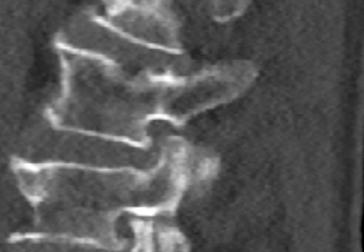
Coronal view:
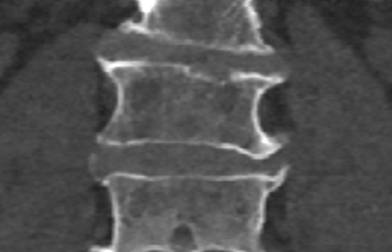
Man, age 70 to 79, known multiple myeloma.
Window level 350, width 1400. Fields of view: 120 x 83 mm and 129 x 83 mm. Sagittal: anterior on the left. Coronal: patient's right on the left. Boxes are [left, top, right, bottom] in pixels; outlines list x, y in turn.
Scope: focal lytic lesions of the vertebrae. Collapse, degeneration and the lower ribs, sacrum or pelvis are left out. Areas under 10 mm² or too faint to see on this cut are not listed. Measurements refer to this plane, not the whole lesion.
Spine CT, one level in sagittal and coronal reformats, standard (polyenergetic) image; low-dose technique without contrast.
The pictures show the lumbar spine.
The pictures are centered on L3. Neighbors in view: L2, L4 and L5.
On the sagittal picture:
- 2.8 x 1.0 cm osteolytic lesion, outline [91, 71, 97, 71, 106, 85, 123, 86, 125, 98, 132, 98, 147, 92, 152, 96, 154, 103, 137, 102, 134, 104, 135, 109, 130, 109, 129, 105, 121, 100, 99, 102, 82, 93, 76, 85, 76, 76, 86, 79].
- 1.8 x 0.6 cm osteolytic lesion, outline [215, 82, 219, 82, 222, 87, 208, 100, 196, 103, 184, 111, 176, 111, 170, 106, 178, 97, 190, 92, 199, 84, 206, 83, 213, 86].
- 0.7 x 0.4 cm osteolytic lesion, at [40, 209, 57, 222].
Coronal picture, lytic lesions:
- 1.2 x 0.9 cm osteolytic lesion, at [130, 78, 161, 109].
- 0.9 x 0.6 cm osteolytic lesion, at [221, 85, 240, 109].
- 0.7 x 0.6 cm osteolytic lesion, at [173, 227, 191, 245].
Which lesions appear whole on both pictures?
Sagittal [75, 71, 154, 109] matches coronal [130, 78, 161, 109]; AP 26 mm, transverse 10 mm, craniocaudal 13 mm.